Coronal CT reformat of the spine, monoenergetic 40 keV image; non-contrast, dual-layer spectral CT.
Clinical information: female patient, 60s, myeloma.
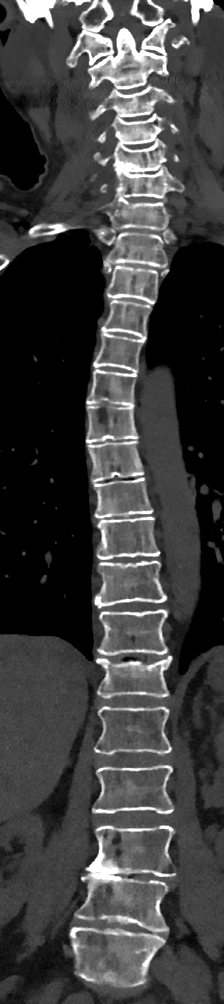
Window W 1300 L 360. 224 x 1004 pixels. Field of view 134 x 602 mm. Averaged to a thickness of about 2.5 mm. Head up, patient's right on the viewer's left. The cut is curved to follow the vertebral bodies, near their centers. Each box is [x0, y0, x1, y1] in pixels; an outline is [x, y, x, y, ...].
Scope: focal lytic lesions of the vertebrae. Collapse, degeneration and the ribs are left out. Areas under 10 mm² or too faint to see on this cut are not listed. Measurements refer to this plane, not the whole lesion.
Levels shown: C1 to L5.
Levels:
C1: [67, 19, 187, 67]; C2: [88, 28, 168, 89]; C3: [90, 86, 174, 119]; C4: [98, 114, 177, 143]; C5: [93, 139, 178, 171]; C6: [92, 167, 184, 198]; C7: [107, 195, 169, 229]; T1: [108, 233, 167, 266]; T2: [107, 266, 157, 302]; T3: [102, 301, 150, 336]; T4: [93, 334, 142, 370]; T5: [88, 370, 135, 408]; T6: [86, 406, 137, 442]; T7: [89, 442, 142, 480]; T8: [95, 479, 152, 517]; T9: [97, 517, 159, 557]; T10: [95, 561, 165, 605]; T11: [97, 610, 167, 654]; T12: [96, 657, 171, 697]; L1: [94, 707, 171, 754]; L2: [92, 766, 172, 812]; L3: [87, 826, 175, 875]; L4: [75, 873, 167, 930]; L5: [70, 928, 164, 985]
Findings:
9 mm focal lytic lesion, at [121, 68, 135, 71].
9 mm focal lytic lesion, at [139, 92, 151, 101].
5 mm focal lytic lesion, at [125, 187, 131, 193].
5 mm focal lytic lesion, at [103, 352, 107, 359].
9 mm focal lytic lesion, at [95, 387, 109, 396].
15 mm focal lytic lesion, at [96, 407, 107, 430].
8 mm focal lytic lesion, at [139, 586, 149, 596].
5 mm focal lytic lesion, at [130, 636, 135, 643].
11 mm focal lytic lesion, at [150, 729, 160, 744].
8 mm focal lytic lesion, at [112, 832, 121, 844].
6 mm focal lytic lesion, at [114, 849, 122, 856].
4 mm focal lytic lesion, at [106, 886, 110, 892].
4 mm focal lytic lesion, at [87, 936, 91, 942].